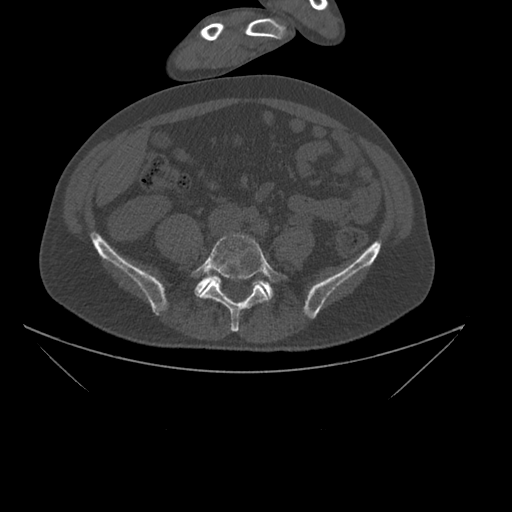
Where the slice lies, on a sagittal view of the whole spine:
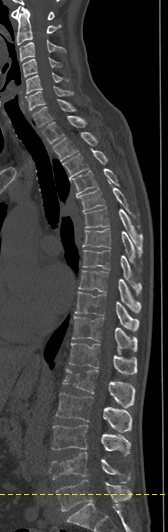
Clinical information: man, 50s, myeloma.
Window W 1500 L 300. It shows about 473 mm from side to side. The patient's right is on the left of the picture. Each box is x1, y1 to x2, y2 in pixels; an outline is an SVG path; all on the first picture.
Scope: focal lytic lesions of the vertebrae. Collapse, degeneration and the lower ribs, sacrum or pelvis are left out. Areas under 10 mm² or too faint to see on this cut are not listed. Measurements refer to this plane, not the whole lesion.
First image: CT, axial slice, full field of view, conventional reconstruction; unenhanced low-dose dual-energy scan.
This is L5.
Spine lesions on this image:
| Label | Size on this cut | Position |
|---|---|---|
| focal lytic lesion | 6 x 4 mm | x1=220 y1=260 x2=225 y2=263 |
| focal lytic lesion | 14 x 9 mm | x1=227 y1=264 x2=238 y2=274 |
| focal lytic lesion | 21 x 18 mm | outline M249 252H253V254L257 258L259 256L258 263H260L257 269L250 274L247 269H244L243 267L241 268L240 264L241 258L246 255V253Z |